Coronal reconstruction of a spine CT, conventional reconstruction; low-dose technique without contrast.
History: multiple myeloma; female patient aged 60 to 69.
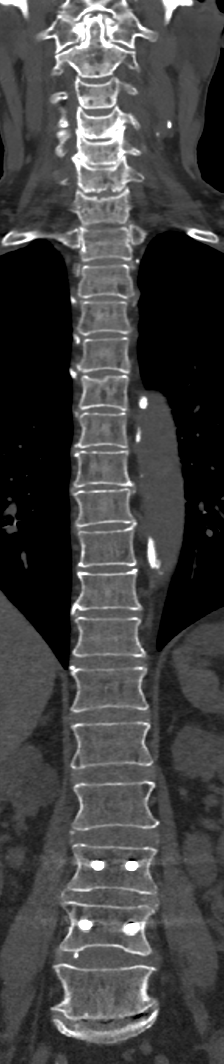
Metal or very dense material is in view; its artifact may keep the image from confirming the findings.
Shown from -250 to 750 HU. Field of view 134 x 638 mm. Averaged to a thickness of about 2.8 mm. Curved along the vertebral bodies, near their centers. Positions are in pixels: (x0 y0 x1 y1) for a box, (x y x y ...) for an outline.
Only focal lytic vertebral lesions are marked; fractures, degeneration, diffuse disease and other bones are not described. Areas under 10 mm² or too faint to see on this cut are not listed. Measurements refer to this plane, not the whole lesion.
Levels shown: C1 to L5.
Levels:
C1: (37 12 157 52); C2: (52 14 138 77); C3: (50 77 137 108); C4: (57 106 138 137); C5: (55 127 141 164); C6: (59 158 143 192); C7: (72 188 130 224); T1: (80 227 131 260); T2: (78 264 133 297); T3: (77 301 130 334); T4: (77 338 130 372); T5: (78 376 127 409); T6: (76 413 127 446); T7: (74 451 132 486); T8: (74 488 134 526); T9: (77 527 135 566); T10: (72 570 141 611); T11: (72 617 145 656); T12: (71 667 148 711); L1: (71 722 152 768); L2: (72 782 157 829); L3: (68 844 155 892); L4: (60 902 154 955); L5: (54 964 154 1019)
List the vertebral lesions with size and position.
6 x 5 mm focal osteolytic lesion, at (95 53 102 62). Focal osteolytic lesion, 6 x 5 mm, at (80 87 87 94). Focal osteolytic lesion, 5 x 3 mm, at (105 97 110 103). 6 x 5 mm focal osteolytic lesion, at (117 285 125 293). Focal osteolytic lesion, 8 x 5 mm, at (86 306 94 318). Focal osteolytic lesion, 7 x 4 mm, at (100 389 106 400). 9 x 5 mm focal osteolytic lesion, at (114 386 123 399). 8 x 5 mm focal osteolytic lesion, at (110 422 118 434). 12 x 5 mm focal osteolytic lesion, at (82 454 90 473); about 10 HU inside. Focal osteolytic lesion, 6 x 4 mm, at (115 463 121 470). Focal osteolytic lesion, 8 x 4 mm, at (118 549 127 559). 6 x 4 mm focal osteolytic lesion, at (142 784 148 793). 5 x 3 mm focal osteolytic lesion, at (77 907 81 914).
In all, 13 focal osteolytic lesions on this image. Largest: 12 x 5 mm.